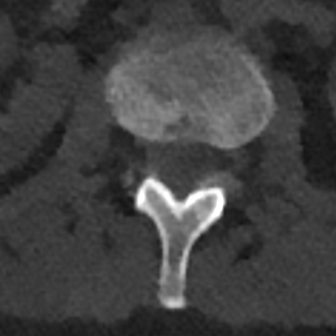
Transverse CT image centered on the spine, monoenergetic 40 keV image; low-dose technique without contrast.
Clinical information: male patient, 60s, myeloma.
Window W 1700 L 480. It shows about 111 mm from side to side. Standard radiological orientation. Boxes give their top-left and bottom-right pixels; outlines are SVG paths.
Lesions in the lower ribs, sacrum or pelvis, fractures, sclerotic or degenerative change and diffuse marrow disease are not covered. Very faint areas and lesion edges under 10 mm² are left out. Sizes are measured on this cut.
Lumbar spine.
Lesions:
No lytic lesion is recorded on this cut.